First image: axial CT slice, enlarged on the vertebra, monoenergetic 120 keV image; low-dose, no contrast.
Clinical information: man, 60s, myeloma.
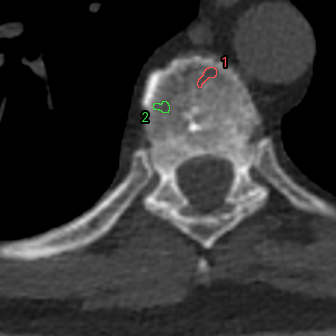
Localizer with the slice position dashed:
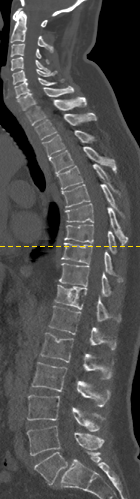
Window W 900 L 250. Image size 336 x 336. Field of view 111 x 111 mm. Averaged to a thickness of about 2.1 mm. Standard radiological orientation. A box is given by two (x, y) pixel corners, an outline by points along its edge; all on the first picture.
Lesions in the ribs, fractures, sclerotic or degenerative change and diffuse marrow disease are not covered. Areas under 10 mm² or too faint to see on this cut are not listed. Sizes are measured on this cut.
The slice cuts parts of T8 and T9.
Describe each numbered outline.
1. Osteolytic lesion, 8 mm, at (198, 68)-(215, 86).
2. Osteolytic lesion, 5 mm, at (154, 102)-(168, 111).